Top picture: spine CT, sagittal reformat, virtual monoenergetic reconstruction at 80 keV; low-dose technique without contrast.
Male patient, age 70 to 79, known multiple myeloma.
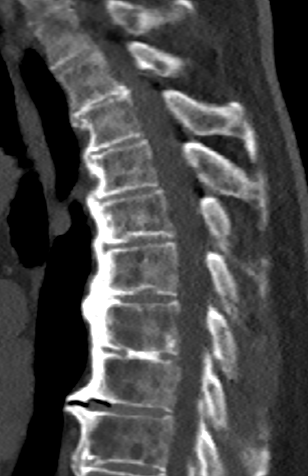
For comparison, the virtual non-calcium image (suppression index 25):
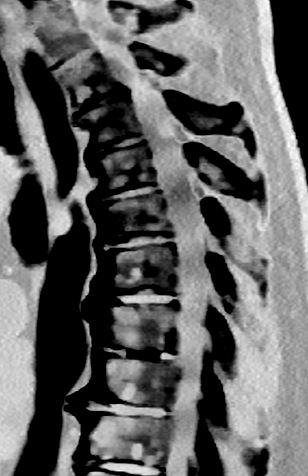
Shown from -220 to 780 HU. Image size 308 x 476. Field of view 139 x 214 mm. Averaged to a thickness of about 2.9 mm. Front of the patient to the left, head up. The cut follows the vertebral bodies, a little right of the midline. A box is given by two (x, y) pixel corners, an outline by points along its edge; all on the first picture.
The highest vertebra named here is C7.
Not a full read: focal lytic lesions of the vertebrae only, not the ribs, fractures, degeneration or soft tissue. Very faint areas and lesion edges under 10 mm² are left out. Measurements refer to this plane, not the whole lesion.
The image shows C7 to T10.
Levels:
C7: (19, 0)-(69, 24); T1: (36, 0)-(193, 69); T2: (57, 41)-(182, 117); T3: (75, 89)-(256, 159); T4: (88, 141)-(267, 226); T5: (88, 190)-(266, 290); T6: (86, 242)-(261, 347); T7: (83, 300)-(234, 378); T8: (68, 348)-(268, 475); T9: (67, 405)-(222, 475); T10: (73, 461)-(193, 475)
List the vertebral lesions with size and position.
| Label | Size on this cut | Position |
|---|---|---|
| osteolytic lesion | 7 by 4 mm | (52, 20)-(67, 28) |
| osteolytic lesion | 8 by 6 mm | (77, 87)-(91, 102) |
| osteolytic lesion | 4 by 4 mm | (114, 177)-(122, 185) |
| osteolytic lesion | 9 by 5 mm | (118, 152)-(134, 169) |
| osteolytic lesion | 10 by 6 mm | in 2 parts (size of the first), (144, 216)-(166, 229) and (147, 203)-(156, 214) |
| osteolytic lesion | 8 by 6 mm | (127, 268)-(141, 282) |
| osteolytic lesion | 12 by 6 mm | (116, 331)-(138, 346) |
| osteolytic lesion | 7 by 3 mm | (160, 315)-(167, 330) |
| osteolytic lesion | 4 by 2 mm | (175, 315)-(180, 324) |
| osteolytic lesion | 17 by 11 mm | in 2 parts (size of the first), (107, 360)-(141, 386) and (122, 383)-(136, 398) |
| osteolytic lesion | 14 by 11 mm | (92, 418)-(117, 448) |
| osteolytic lesion | 6 by 3 mm | (123, 421)-(131, 432) |
| osteolytic lesion | 7 by 5 mm | (131, 444)-(141, 458) |